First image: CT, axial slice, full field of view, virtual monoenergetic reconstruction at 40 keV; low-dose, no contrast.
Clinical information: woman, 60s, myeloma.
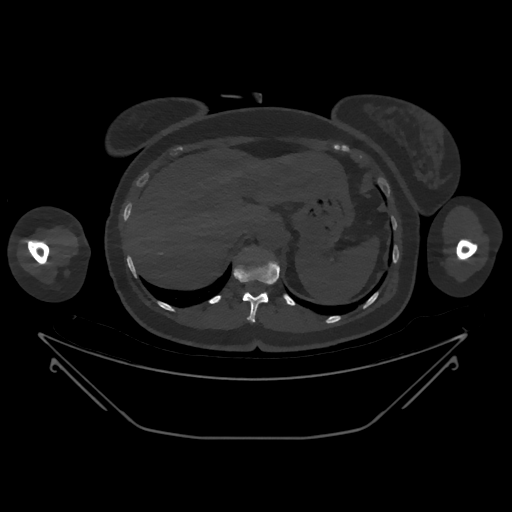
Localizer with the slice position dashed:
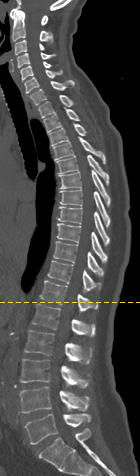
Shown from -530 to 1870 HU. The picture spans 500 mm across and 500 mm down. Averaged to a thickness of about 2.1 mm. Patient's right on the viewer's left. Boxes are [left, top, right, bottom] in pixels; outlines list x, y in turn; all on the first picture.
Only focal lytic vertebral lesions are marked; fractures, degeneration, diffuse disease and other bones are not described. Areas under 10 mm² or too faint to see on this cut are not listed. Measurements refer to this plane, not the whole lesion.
This is T12.
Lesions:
No lytic lesion is recorded on this cut.